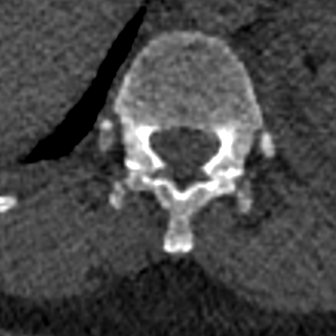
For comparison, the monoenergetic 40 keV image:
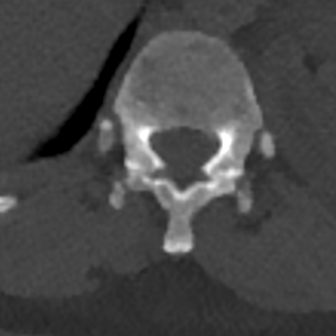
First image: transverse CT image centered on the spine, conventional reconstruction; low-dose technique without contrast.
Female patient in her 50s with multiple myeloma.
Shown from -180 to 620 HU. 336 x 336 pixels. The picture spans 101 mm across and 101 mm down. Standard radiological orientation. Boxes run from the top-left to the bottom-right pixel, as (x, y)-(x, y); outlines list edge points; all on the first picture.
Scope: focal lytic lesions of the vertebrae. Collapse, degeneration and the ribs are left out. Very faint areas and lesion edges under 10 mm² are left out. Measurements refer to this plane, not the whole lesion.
Thoracic spine.
The vertebra's cross-section is at (109, 31)-(261, 211).
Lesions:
No lytic lesion is recorded on this cut.